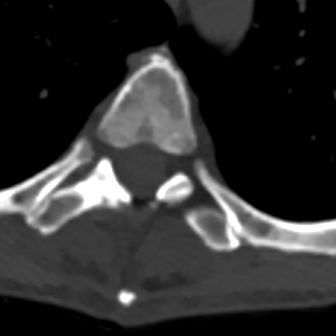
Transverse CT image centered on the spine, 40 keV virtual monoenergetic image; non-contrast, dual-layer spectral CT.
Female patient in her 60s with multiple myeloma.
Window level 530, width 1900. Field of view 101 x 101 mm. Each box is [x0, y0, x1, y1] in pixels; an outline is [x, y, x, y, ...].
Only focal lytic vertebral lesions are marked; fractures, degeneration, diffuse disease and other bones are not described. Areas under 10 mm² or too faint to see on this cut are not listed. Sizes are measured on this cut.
Thoracic spine.
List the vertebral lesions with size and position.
No lytic lesion was outlined on this cut.